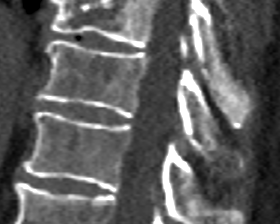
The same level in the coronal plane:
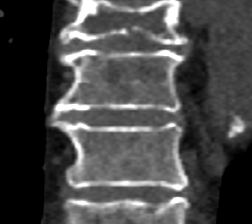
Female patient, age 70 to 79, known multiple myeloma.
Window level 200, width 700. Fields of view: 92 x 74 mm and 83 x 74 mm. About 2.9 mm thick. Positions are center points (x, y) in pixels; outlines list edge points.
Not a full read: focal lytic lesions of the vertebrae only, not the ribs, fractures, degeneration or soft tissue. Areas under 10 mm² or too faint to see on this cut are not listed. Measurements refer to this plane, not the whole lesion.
Spine CT, one level in sagittal and coronal reformats, standard (polyenergetic) image; low-dose technique without contrast.
Region: thoracic spine.
Centered on T9. Neighbors in view: T8, T10 and T11.
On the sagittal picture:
- Focal osteolytic lesion, partly visible, at center (95, 15).
- Focal osteolytic lesion, 6 x 3 mm, at center (70, 59).
- Focal osteolytic lesion, 10 x 8 mm, at center (103, 68).
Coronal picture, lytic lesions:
Focal osteolytic lesion, 30 x 9 mm, at center (126, 24).
Focal osteolytic lesion, 21 x 9 mm, at center (134, 70).
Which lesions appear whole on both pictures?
The lesion at center (103, 68) (sagittal) is the one at center (134, 70) (coronal): 9 mm front to back, 21 mm side to side, 9 mm tall.